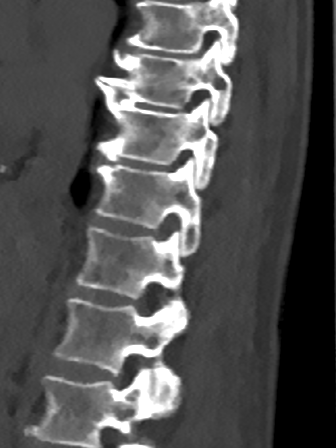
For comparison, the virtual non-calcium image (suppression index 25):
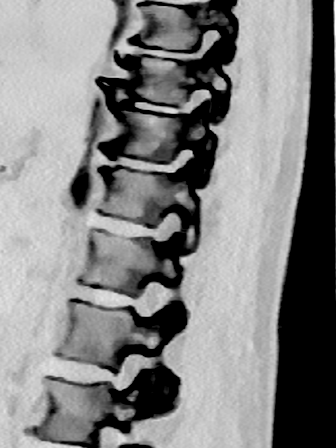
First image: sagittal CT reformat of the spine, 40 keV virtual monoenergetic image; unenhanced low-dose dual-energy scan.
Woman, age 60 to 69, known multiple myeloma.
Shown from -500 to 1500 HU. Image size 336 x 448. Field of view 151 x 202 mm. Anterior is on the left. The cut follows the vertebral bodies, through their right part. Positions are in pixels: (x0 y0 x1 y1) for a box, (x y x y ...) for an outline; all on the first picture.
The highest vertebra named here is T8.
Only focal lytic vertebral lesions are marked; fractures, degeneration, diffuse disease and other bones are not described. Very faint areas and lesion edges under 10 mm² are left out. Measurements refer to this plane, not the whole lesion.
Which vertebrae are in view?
Levels shown: T8 to L2.
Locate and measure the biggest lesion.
Osteolytic lesion, 10 mm, at (116 250 134 265).
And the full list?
Osteolytic lesion, 7 mm, at (93 265 100 280).
Osteolytic lesion, 10 mm, at (116 250 134 265).